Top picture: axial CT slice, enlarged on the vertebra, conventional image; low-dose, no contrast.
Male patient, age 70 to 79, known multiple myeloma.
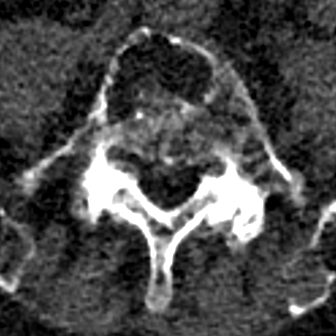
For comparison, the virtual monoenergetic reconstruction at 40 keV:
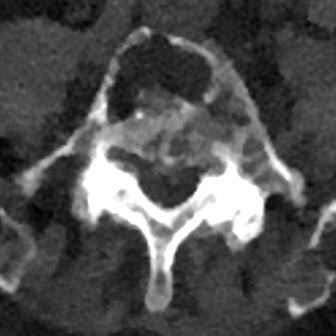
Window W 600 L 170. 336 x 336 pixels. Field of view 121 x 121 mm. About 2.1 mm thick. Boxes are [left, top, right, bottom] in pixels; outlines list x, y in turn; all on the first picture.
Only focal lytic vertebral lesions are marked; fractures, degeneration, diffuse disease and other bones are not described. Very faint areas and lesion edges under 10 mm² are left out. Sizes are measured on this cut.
Region: lumbar spine.
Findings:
Lytic lesion, 1.3 x 0.8 cm, at [50, 154, 84, 177]. Lytic lesion, 4.1 x 2.8 cm, outline [156, 34, 182, 51, 202, 56, 212, 68, 211, 82, 200, 101, 189, 101, 157, 83, 150, 89, 141, 88, 136, 95, 140, 104, 124, 120, 113, 122, 107, 111, 107, 90, 120, 68, 118, 57]. 0.6 x 0.4 cm lytic lesion, at [145, 139, 160, 150]. 0.8 x 0.6 cm lytic lesion, at [170, 138, 189, 155]. 1.6 x 1.1 cm lytic lesion, outline [223, 91, 231, 93, 225, 105, 226, 109, 230, 113, 246, 116, 249, 119, 244, 125, 239, 126, 232, 120, 225, 120, 222, 115, 212, 115, 208, 112, 208, 105, 214, 102].
In all, five lytic lesions on this image. The largest measures 4.1 x 2.8 cm.